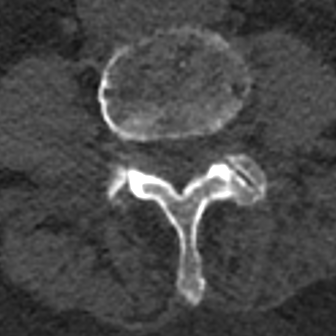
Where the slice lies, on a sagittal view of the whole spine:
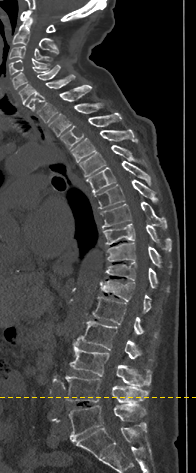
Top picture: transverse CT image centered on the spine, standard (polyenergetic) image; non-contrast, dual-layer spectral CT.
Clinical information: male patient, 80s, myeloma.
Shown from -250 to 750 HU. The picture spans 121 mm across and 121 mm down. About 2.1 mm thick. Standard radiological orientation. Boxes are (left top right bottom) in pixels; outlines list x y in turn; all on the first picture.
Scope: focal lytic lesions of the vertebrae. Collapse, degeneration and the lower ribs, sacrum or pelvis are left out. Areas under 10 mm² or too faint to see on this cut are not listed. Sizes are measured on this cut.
Levels in the slice: L4 and L5.
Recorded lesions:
8 mm lytic lesion, at (180 42 199 58). 5 mm lytic lesion, at (231 83 244 96).
Summary: two lytic lesions. Largest: 8 mm.